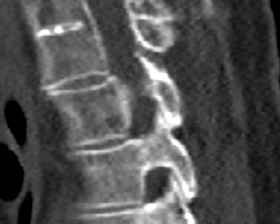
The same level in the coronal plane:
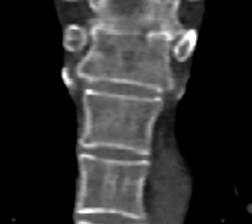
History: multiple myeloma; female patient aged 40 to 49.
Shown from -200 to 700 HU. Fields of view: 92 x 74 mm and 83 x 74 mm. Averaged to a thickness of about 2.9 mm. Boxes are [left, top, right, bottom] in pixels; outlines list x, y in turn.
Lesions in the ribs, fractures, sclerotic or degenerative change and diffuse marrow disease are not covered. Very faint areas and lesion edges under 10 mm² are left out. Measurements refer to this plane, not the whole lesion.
Spine CT, one level in sagittal and coronal reformats, conventional reconstruction; low-dose, no contrast.
The pictures show the thoracic spine.
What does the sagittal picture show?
[{"label": "osteolytic lesion", "size": "partly visible", "location": "[37, 0, 54, 25]"},
{"label": "osteolytic lesion", "size": "6 x 3 mm", "location": "[72, 8, 87, 22]"},
{"label": "osteolytic lesion", "size": "11 x 6 mm", "location": "seen as 2 separate areas, of which the first was measured, outline [81, 103, 89, 105, 86, 113, 93, 113, 93, 121, 101, 126, 97, 133, 82, 127, 83, 121, 76, 110] and [106, 112, 119, 127]", "density": "attenuation near 100 HU"}]
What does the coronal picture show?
[{"label": "osteolytic lesion", "size": "9 x 3 mm", "location": "[136, 113, 148, 139]"}]